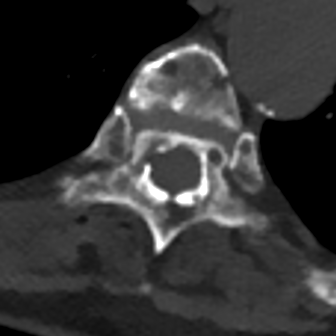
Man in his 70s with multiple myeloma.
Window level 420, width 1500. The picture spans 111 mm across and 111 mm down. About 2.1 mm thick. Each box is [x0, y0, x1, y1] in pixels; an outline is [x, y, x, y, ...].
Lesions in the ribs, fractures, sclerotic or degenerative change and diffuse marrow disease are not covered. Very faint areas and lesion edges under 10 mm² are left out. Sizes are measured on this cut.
Axial CT of the spine, zoomed in, virtual monoenergetic reconstruction at 40 keV; low-dose technique without contrast.
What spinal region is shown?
Thoracic spine.
The slice cuts parts of T5 and T6.
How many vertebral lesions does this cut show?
Four lytic lesions.
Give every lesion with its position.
- Lytic lesion, 5 mm, at [162, 62, 176, 75].
- Lytic lesion, 5 mm, at [211, 75, 226, 87].
- Lytic lesion, 7 mm, at [145, 143, 155, 161].
- Lytic lesion, 4 mm, at [210, 150, 220, 161].